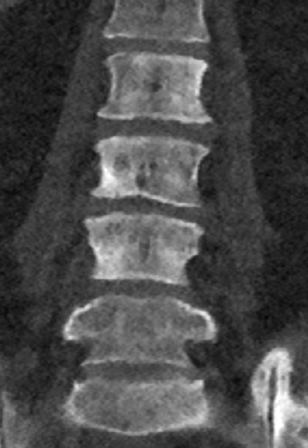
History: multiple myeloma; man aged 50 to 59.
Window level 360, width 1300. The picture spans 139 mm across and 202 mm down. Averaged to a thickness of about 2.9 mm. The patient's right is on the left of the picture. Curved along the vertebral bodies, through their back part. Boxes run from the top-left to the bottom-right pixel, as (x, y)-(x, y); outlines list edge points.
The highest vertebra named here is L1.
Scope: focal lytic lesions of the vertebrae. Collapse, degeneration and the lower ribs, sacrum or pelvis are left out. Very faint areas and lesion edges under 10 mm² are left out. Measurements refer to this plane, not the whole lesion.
Coronal reconstruction of a spine CT, conventional image; unenhanced low-dose dual-energy scan.
Vertebrae in view: L1 to L5.
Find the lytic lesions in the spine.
5 x 4 mm lytic lesion, at (137, 177)-(146, 186).
Summary: one lytic lesion.